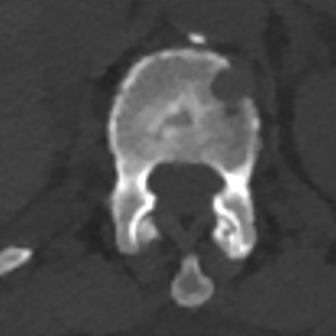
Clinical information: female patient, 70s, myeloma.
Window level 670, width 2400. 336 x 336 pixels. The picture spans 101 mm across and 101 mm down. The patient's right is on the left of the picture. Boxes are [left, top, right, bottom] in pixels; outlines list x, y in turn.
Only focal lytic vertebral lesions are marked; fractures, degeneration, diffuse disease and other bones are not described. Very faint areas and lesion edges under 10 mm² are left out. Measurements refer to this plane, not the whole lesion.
Spine CT, axial close-up, monoenergetic 40 keV image; unenhanced low-dose dual-energy scan.
The slice lies in the thoracic and lumbar spine.
Spine lesions on this image:
14 by 10 mm focal lytic lesion, at [211, 69, 245, 114].